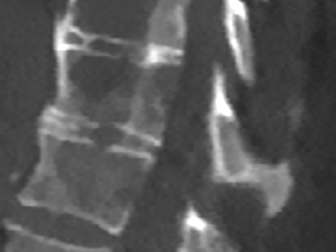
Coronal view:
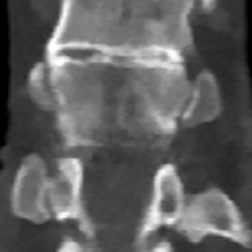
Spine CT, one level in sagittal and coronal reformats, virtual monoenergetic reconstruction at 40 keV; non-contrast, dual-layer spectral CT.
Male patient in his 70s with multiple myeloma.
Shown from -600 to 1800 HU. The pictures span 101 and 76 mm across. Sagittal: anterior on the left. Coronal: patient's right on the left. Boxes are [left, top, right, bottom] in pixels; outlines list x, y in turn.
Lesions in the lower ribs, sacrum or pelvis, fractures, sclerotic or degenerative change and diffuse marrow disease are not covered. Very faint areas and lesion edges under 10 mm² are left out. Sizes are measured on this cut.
Region: thoracic and lumbar spine.
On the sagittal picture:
| Label | Size on this cut | Position |
|---|---|---|
| osteolytic lesion | partly shown | outline [76, 0, 157, 2, 147, 17, 146, 33, 136, 39, 126, 39, 110, 37, 106, 33, 91, 33, 77, 25, 79, 9] |
| osteolytic lesion | 20 x 14 mm | outline [81, 56, 127, 59, 134, 68, 133, 87, 128, 90, 117, 85, 101, 99, 88, 100, 79, 83, 70, 78, 70, 67] |
| osteolytic lesion | 13 x 9 mm | outline [162, 66, 180, 67, 176, 96, 168, 107, 161, 106, 164, 93, 149, 88, 154, 84, 152, 76, 155, 69] |
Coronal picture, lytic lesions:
| Label | Size on this cut | Position |
|---|---|---|
| osteolytic lesion | 14 x 8 mm | outline [107, 66, 129, 68, 133, 71, 124, 77, 124, 83, 119, 89, 112, 91, 117, 97, 113, 107, 102, 105, 105, 87, 101, 77] |
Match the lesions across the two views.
Sagittal [149, 66, 180, 107] matches coronal [101, 66, 133, 107]; AP 9 mm, transverse 10 mm, craniocaudal 12 mm.